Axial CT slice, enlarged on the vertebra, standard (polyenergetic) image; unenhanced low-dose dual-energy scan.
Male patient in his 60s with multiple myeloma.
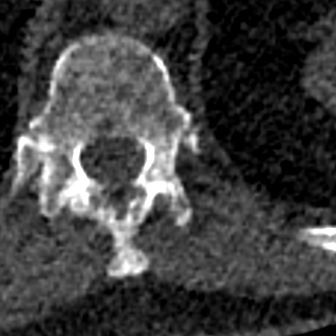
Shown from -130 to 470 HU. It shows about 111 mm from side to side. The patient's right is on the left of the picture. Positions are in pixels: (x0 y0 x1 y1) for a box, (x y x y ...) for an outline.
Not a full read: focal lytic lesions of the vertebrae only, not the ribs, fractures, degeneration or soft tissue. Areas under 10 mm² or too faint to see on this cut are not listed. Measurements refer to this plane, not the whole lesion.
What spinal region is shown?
Thoracic spine.
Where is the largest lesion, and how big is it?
- 0.7 x 0.5 cm focal lytic lesion, in 2 parts (size of the first), (114 84 132 100) and (135 57 150 71).